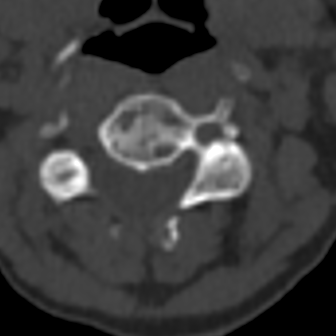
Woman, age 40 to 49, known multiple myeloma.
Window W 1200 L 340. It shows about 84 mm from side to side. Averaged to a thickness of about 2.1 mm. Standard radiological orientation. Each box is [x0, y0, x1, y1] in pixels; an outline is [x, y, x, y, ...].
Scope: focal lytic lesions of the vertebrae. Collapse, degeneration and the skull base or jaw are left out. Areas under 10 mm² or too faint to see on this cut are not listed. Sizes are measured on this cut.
Axial CT slice, enlarged on the vertebra, standard (polyenergetic) image; low-dose, no contrast.
Region: cervical spine.
Levels in the slice: C3 and C4.
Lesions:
Focal lytic lesion, 5 by 4 mm, at [122, 111, 136, 129].
Focal lytic lesion, 5 by 3 mm, at [153, 146, 171, 157].